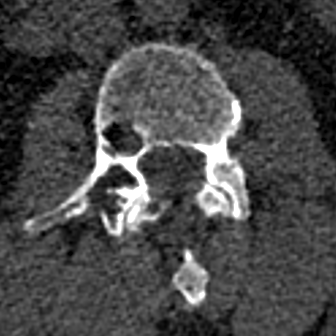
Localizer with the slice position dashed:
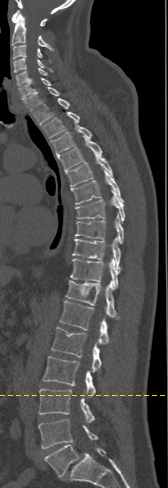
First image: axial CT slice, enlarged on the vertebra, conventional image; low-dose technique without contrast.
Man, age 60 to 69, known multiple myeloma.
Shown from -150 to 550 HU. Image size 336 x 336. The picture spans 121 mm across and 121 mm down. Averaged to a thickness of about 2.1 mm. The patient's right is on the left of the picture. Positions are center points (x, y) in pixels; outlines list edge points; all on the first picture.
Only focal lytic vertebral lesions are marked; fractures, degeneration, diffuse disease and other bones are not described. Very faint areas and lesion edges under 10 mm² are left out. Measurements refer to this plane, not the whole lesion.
Levels in the slice: L2 and L3.
Spine lesions on this image:
1.8 x 1.2 cm osteolytic lesion, in 2 parts (size of the first), outline (116, 166) (127, 173) (133, 183) (121, 183) (105, 189) (105, 192) (114, 199) (114, 213) (109, 216) (103, 208) (98, 208) (92, 203) (91, 191) (99, 180) and center (124, 137); attenuation near -50 HU.